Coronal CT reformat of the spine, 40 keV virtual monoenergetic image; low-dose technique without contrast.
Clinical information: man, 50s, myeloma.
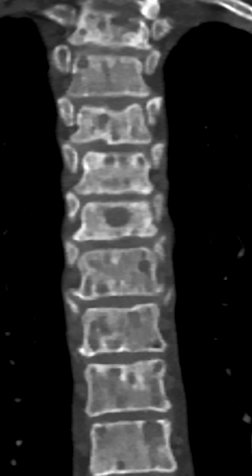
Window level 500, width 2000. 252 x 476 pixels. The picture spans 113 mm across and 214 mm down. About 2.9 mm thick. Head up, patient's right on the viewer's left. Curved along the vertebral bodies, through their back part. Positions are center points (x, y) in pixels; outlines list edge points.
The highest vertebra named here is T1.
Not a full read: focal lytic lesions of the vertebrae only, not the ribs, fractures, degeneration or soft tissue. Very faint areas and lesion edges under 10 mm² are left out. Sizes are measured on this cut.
Levels shown: T1 to T10.
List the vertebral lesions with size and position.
4 x 3 mm osteolytic lesion, at center (100, 25). Partly shown osteolytic lesion, at center (126, 12). Osteolytic lesion, 6 x 6 mm, at center (83, 62). Osteolytic lesion, 7 x 3 mm, at center (104, 68). 7 x 7 mm osteolytic lesion, at center (100, 121). Osteolytic lesion, 7 x 3 mm, at center (114, 132). 7 x 3 mm osteolytic lesion, at center (135, 129). 4 x 3 mm osteolytic lesion, at center (109, 160). 15 x 9 mm osteolytic lesion, at center (114, 217). 8 x 2 mm osteolytic lesion, at center (88, 286). Osteolytic lesion, 6 x 5 mm, at center (102, 286). Osteolytic lesion, 10 x 6 mm, at center (144, 264). 15 x 9 mm osteolytic lesion, outline (99, 318) (102, 318) (109, 331) (106, 334) (102, 334) (99, 328) (96, 329) (98, 332) (96, 335) (98, 348) (93, 350) (88, 342) (90, 324). Osteolytic lesion, 6 x 3 mm, at center (114, 343). 8 x 6 mm osteolytic lesion, at center (133, 319). Osteolytic lesion, 5 x 3 mm, at center (154, 343). 12 x 5 mm osteolytic lesion, in 4 parts (size of the first), center (154, 392), center (121, 401), center (157, 367) and center (131, 377). 5 x 4 mm osteolytic lesion, at center (99, 432). Osteolytic lesion, 4 x 3 mm, at center (120, 464). Osteolytic lesion, 13 x 10 mm, at center (152, 434).
Total: 20 osteolytic lesions.